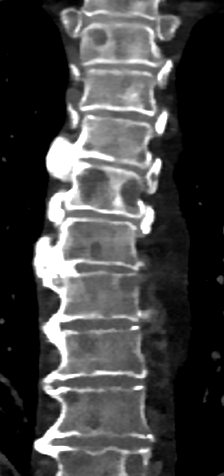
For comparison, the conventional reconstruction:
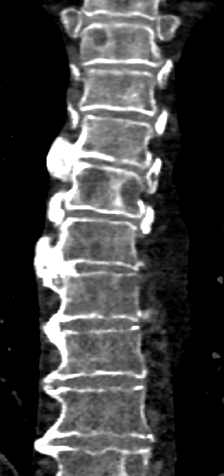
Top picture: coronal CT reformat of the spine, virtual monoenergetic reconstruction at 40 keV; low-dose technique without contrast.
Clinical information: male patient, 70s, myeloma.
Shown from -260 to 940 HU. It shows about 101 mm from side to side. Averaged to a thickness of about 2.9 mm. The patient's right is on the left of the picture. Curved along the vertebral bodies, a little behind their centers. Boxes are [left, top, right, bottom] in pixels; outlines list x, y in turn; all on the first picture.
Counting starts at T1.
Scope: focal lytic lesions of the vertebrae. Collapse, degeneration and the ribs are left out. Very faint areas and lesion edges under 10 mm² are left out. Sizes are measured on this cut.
The image shows T1 to T10.
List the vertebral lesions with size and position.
- Focal lytic lesion, 8 by 6 mm, at [91, 30, 107, 44].
- Focal lytic lesion, 5 by 4 mm, at [121, 77, 130, 86].
- Focal lytic lesion, 14 by 12 mm, at [80, 169, 107, 196].
- Focal lytic lesion, 12 by 9 mm, at [120, 180, 139, 206].
- Focal lytic lesion, 6 by 5 mm, at [91, 243, 101, 255].
- Focal lytic lesion, 8 by 7 mm, at [119, 277, 135, 291].
- Focal lytic lesion, 12 by 9 mm, at [71, 333, 95, 357].
- Focal lytic lesion, 9 by 6 mm, at [123, 359, 142, 373].
- Focal lytic lesion, 8 by 6 mm, at [63, 392, 79, 404].
- Focal lytic lesion, 7 by 5 mm, at [89, 414, 100, 428].
- Focal lytic lesion, 8 by 4 mm, at [68, 457, 85, 468].
- Focal lytic lesion, partly visible, at [125, 455, 144, 475].